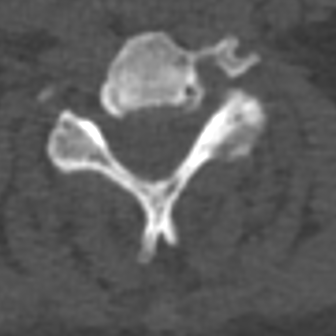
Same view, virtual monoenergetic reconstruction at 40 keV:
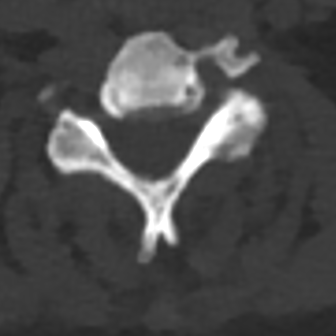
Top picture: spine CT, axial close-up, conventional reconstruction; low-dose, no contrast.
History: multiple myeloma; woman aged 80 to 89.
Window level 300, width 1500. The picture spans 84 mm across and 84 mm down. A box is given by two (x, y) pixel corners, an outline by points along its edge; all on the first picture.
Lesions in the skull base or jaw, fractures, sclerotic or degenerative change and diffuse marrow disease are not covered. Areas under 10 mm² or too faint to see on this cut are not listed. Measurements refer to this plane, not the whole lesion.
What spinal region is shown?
Cervical spine.
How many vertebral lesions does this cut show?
No lytic lesion is recorded on this cut.